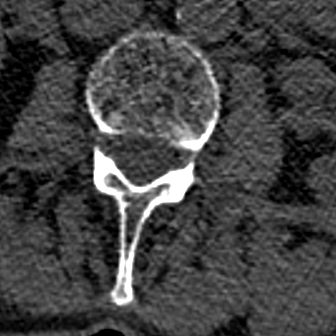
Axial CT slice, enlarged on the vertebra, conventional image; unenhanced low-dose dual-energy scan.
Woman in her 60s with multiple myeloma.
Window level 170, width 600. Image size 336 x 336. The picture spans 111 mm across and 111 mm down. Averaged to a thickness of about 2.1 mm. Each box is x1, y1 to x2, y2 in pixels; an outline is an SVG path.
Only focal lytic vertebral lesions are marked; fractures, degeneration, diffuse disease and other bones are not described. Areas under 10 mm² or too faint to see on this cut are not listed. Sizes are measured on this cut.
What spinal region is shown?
Region: lumbar spine.
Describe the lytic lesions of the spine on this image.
Lytic lesion, 9 x 6 mm, at x1=102 y1=97 x2=121 y2=118.